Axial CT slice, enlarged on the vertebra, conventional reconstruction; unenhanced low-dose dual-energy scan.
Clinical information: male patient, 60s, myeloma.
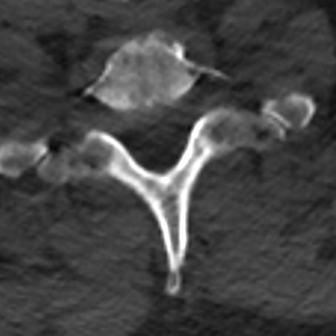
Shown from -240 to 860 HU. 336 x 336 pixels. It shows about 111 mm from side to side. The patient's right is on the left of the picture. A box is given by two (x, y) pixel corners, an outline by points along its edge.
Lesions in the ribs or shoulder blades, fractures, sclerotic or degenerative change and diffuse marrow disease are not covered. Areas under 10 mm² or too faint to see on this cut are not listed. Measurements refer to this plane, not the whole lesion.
Region: cervical and thoracic spine.
The slice cuts parts of C7 and T1.
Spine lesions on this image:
No focal lytic lesion is marked on this image.